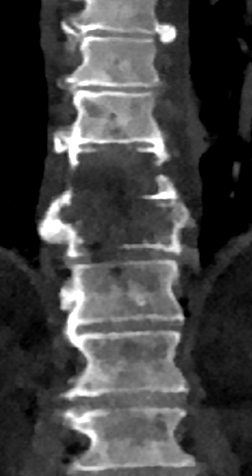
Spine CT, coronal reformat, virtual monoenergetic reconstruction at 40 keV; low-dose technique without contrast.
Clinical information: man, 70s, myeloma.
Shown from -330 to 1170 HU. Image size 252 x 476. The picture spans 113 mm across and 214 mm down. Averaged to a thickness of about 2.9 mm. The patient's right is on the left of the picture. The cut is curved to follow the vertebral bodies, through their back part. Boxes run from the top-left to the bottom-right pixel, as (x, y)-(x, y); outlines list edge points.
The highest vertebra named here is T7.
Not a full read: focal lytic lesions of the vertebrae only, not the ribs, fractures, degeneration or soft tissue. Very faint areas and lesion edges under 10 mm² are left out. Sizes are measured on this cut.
Levels shown: T7 to L2.
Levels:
T7: (74, 0)-(163, 32); T8: (67, 37)-(159, 86); T9: (65, 90)-(162, 147); T10: (61, 147)-(176, 197); T11: (45, 149)-(188, 257); T12: (67, 260)-(183, 328); L1: (65, 328)-(187, 398); L2: (64, 407)-(192, 469)
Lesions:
- 52 x 44 mm focal osteolytic lesion, outline (123, 149) (155, 155) (157, 191) (140, 197) (172, 209) (151, 227) (152, 237) (92, 249) (87, 246) (93, 241) (79, 233) (82, 221) (65, 222) (58, 213) (75, 194) (79, 154).
- 6 x 5 mm focal osteolytic lesion, at (110, 266)-(120, 276).